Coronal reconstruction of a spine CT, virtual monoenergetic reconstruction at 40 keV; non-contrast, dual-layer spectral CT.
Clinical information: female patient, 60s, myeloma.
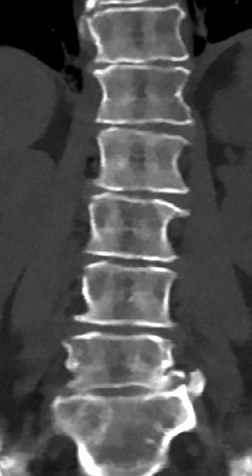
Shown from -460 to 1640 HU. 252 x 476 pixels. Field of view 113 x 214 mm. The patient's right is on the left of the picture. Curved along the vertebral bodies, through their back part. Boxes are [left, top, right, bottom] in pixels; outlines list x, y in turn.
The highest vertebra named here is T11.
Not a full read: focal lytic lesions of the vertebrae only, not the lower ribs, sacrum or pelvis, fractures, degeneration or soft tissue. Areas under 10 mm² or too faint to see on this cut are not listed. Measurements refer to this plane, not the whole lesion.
The image shows T11 to L5.
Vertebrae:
T11: [86, 0, 144, 8]; T12: [88, 5, 188, 62]; L1: [94, 66, 192, 124]; L2: [94, 129, 188, 192]; L3: [85, 194, 188, 261]; L4: [74, 261, 175, 326]; L5: [63, 332, 182, 390]
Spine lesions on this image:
No lytic lesion was outlined on this cut.